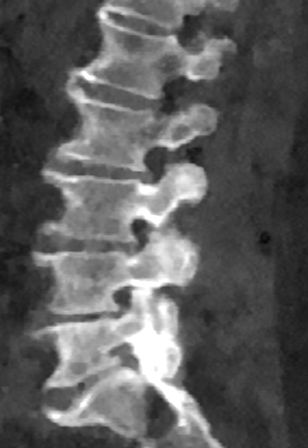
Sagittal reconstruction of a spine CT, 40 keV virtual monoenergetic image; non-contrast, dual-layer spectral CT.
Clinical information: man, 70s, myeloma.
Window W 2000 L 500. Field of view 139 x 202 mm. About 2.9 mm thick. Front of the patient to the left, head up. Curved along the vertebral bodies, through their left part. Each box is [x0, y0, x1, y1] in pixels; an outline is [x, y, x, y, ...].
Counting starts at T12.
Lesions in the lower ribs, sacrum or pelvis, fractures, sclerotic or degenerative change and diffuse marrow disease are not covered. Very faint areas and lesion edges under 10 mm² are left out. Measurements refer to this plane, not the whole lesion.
Vertebrae in view: T12 to L5.
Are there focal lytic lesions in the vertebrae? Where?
No lytic lesion was outlined on this cut.